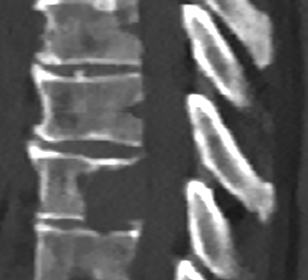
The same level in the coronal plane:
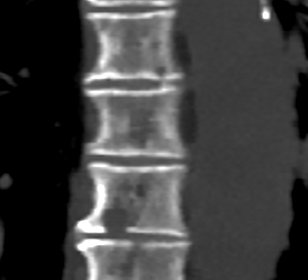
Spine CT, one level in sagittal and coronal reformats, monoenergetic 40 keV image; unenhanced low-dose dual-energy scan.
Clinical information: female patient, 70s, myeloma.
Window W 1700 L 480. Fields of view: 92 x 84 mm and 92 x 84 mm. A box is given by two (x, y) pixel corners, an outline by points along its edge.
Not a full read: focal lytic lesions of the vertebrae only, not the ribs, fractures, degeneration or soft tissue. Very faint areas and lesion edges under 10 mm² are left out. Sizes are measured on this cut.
Region: thoracic spine.
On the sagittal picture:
- 5 mm lytic lesion, at (84, 36)-(95, 49).
- 11 mm lytic lesion, at (54, 92)-(76, 126).
- 27 mm lytic lesion, outline (145, 157) (154, 157) (160, 163) (160, 169) (148, 185) (119, 198) (115, 206) (105, 213) (87, 213) (87, 205) (77, 188) (80, 175) (88, 176) (101, 167) (118, 170).
- Partly shown lytic lesion, at (69, 269)-(91, 279).
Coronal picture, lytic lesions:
11 mm lytic lesion, at (130, 111)-(152, 145).
12 mm lytic lesion, in 2 parts (size of the first), (104, 198)-(133, 236) and (117, 182)-(148, 203).
13 mm lytic lesion, outline (131, 251) (144, 251) (145, 255) (133, 261) (132, 271) (127, 276) (123, 276) (120, 269) (111, 274) (107, 272) (111, 266) (118, 267) (124, 263).
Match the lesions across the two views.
The lesion at (54, 92)-(76, 126) (sagittal) is the one at (130, 111)-(152, 145) (coronal): 7 mm front to back, 7 mm side to side, 10 mm tall.